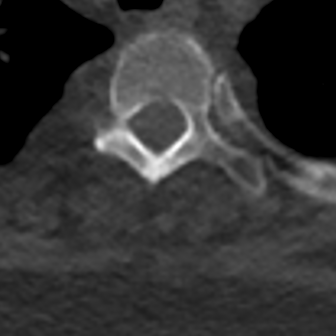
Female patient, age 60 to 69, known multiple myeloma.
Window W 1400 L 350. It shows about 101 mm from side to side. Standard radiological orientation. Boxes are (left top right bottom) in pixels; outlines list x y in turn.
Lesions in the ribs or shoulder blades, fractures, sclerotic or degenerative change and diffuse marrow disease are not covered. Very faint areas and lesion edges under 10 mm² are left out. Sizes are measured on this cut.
Axial CT of the spine, zoomed in, conventional image; low-dose technique without contrast.
The slice lies in the thoracic spine.
The slice passes through T3.
The vertebra's cross-section is at (94 31 265 196).
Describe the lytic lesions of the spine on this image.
No lytic lesion was outlined on this cut.